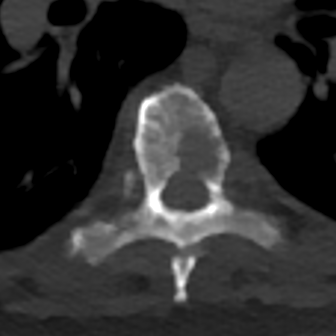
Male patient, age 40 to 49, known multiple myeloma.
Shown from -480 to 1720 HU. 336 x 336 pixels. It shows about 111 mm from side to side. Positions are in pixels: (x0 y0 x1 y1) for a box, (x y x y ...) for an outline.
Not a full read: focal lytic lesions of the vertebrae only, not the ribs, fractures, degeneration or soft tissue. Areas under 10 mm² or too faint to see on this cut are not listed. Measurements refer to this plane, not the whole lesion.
Axial CT slice, enlarged on the vertebra, virtual monoenergetic reconstruction at 40 keV; low-dose, no contrast.
Thoracic spine.
Lesions:
1.6 x 1.3 cm osteolytic lesion, outline (187 130 204 133 209 140 217 142 214 151 217 164 213 170 184 173 180 169 177 149).
Total: one osteolytic lesion.